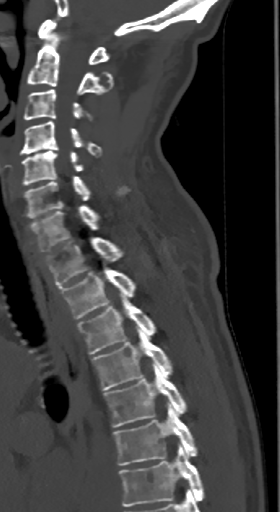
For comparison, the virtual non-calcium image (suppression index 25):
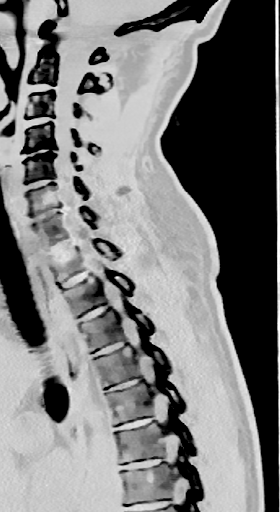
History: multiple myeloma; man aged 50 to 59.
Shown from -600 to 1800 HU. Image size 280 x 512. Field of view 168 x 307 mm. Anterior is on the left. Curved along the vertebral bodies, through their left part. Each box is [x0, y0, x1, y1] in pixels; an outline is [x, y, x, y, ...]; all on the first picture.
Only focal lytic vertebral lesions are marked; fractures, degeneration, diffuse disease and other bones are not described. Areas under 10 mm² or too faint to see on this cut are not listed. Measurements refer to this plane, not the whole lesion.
First image: sagittal CT reformat of the spine, virtual monoenergetic reconstruction at 40 keV; non-contrast, dual-layer spectral CT.
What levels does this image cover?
Vertebrae in view: C1 to T8.
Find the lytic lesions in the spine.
6 x 3 mm lytic lesion, at [28, 106, 32, 114].
10 x 7 mm lytic lesion, at [43, 192, 58, 203].
7 x 3 mm lytic lesion, at [62, 216, 66, 226].
4 x 3 mm lytic lesion, at [55, 254, 61, 260].
4 x 3 mm lytic lesion, at [88, 278, 94, 282].
11 x 6 mm lytic lesion, at [82, 322, 98, 332].
6 x 5 mm lytic lesion, at [123, 347, 131, 356].
10 x 5 mm lytic lesion, at [114, 405, 124, 419].
7 x 3 mm lytic lesion, at [147, 471, 152, 482].